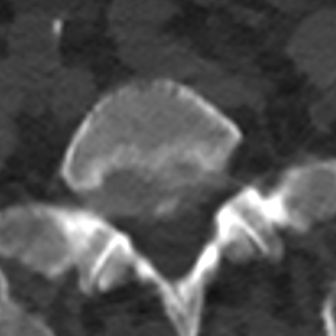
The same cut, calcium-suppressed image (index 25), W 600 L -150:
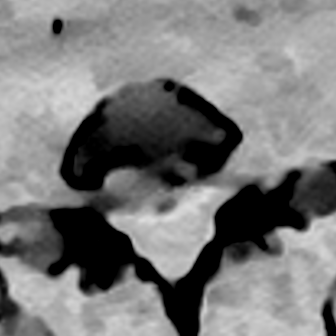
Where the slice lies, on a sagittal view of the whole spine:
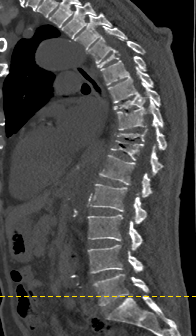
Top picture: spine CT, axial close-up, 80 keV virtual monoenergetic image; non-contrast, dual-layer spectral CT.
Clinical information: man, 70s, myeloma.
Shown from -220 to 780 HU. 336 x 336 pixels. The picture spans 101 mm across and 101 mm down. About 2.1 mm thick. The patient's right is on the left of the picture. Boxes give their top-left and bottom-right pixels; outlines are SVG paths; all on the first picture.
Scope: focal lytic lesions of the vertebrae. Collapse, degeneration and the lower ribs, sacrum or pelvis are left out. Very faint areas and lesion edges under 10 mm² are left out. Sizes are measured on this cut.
Level: L5.
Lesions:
No lytic lesion is recorded on this cut.